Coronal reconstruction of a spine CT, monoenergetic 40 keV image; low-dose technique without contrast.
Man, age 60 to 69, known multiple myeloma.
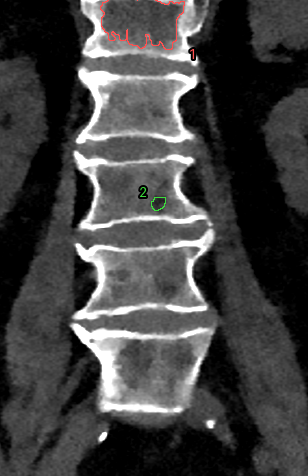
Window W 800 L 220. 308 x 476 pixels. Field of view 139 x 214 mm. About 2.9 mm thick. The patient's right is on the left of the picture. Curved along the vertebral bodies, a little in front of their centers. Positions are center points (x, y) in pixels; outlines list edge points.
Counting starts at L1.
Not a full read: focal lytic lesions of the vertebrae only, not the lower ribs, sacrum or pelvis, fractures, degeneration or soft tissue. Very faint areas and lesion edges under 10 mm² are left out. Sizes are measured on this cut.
Levels shown: L1 to L5.
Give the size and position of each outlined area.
1. Focal osteolytic lesion, partly visible, outline (109, 0) (154, 0) (164, 5) (183, 2) (182, 11) (175, 19) (175, 39) (171, 47) (166, 48) (160, 40) (153, 44) (148, 33) (144, 34) (143, 46) (130, 43) (127, 28) (124, 39) (113, 30) (110, 34) (114, 38) (110, 39) (102, 25) (105, 12) (101, 8).
2. Focal osteolytic lesion, 0.7 x 0.5 cm, at center (158, 203).